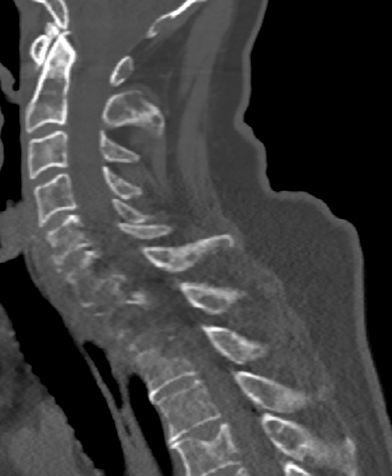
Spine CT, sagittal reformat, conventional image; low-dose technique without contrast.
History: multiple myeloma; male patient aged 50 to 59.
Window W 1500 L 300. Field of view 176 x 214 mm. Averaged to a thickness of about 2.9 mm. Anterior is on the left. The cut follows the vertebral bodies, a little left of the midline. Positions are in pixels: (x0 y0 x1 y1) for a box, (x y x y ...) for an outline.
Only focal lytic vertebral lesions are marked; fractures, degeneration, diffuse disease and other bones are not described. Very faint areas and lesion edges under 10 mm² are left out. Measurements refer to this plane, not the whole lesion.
Vertebrae in view: C1 to T5.
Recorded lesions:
- Lytic lesion, 9 mm, seen as 2 separate areas, of which the first was measured, (43 79 61 93) and (39 93 53 101).
- Lytic lesion, 4 mm, at (114 107 122 113).
- Lytic lesion, 9 mm, at (53 187 65 206).
- Lytic lesion, 4 mm, at (58 228 66 236).
- Lytic lesion, 64 mm, seen as 2 separate areas, of which the first was measured, outline (99 258 107 258 121 272 100 277 93 288 100 291 109 282 113 286 108 291 119 295 120 282 128 277 142 279 159 299 165 300 159 305 170 310 168 323 164 324 167 332 173 332 168 339 183 346 189 357 167 358 157 346 139 351 136 345 143 337 137 335 126 346 131 360 124 364 113 355 108 342 82 322 84 313 95 303 79 300 76 271 89 275 88 269) and (173 365 190 374).
- Lytic lesion, 6 mm, seen as 2 separate areas, of which the first was measured, (204 461 215 469) and (219 442 226 450).